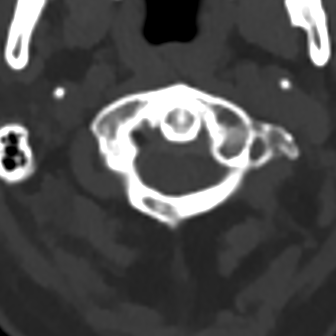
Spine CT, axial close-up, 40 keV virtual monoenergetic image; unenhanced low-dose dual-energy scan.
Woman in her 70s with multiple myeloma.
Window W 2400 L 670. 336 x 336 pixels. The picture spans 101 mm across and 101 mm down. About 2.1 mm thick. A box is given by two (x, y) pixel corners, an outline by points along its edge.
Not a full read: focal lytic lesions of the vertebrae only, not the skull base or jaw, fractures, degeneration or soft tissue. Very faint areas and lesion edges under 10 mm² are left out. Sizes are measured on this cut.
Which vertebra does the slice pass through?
Levels in the slice: C1 and C2.
C1 lies at (90, 85)-(297, 226).
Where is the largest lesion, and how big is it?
No focal lytic lesion is marked on this image.